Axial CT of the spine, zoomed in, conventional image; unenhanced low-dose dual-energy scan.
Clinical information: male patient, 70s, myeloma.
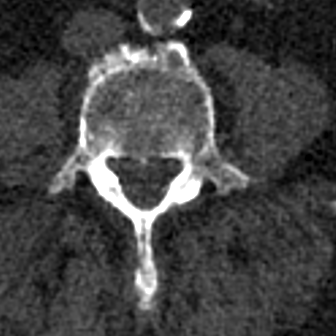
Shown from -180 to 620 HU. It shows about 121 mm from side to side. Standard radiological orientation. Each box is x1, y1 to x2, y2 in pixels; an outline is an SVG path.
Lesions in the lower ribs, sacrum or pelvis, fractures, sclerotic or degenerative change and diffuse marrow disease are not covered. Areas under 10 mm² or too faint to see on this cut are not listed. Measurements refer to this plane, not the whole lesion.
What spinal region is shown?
The slice lies in the lumbar spine.
Level: L4.
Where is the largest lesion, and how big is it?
7 x 6 mm osteolytic lesion, at x1=97 y1=97 x2=115 y2=115.